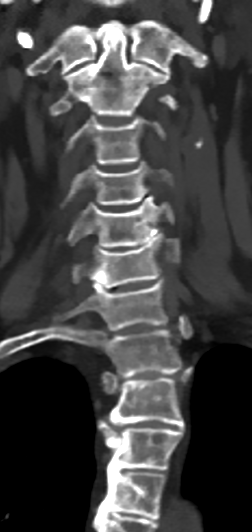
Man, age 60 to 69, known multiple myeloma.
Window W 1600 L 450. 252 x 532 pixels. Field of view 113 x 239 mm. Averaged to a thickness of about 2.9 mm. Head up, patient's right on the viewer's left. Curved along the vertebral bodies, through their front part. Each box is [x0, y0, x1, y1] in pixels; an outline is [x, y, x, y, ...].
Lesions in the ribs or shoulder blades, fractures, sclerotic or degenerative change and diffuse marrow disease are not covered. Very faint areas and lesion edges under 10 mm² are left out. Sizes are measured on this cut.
Coronal reconstruction of a spine CT, 40 keV virtual monoenergetic image; low-dose, no contrast.
Vertebrae in view: C1 to T5.
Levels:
C1: [27, 20, 206, 75]
C2: [51, 24, 175, 114]
C3: [69, 118, 163, 163]
C4: [71, 162, 148, 204]
C5: [69, 197, 174, 246]
C6: [73, 234, 178, 287]
C7: [59, 283, 167, 330]
T1: [106, 330, 180, 376]
T2: [108, 378, 183, 426]
T3: [108, 429, 180, 471]
T4: [97, 472, 165, 518]
T5: [95, 514, 156, 531]
Spine lesions on this image:
[{"label": "lytic lesion", "size": "1.2 x 0.6 cm", "location": "[110, 226, 134, 239]"},
{"label": "lytic lesion", "size": "partly visible", "location": "[123, 522, 147, 531]"}]